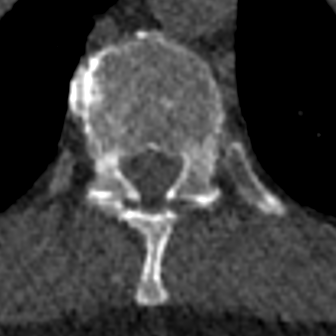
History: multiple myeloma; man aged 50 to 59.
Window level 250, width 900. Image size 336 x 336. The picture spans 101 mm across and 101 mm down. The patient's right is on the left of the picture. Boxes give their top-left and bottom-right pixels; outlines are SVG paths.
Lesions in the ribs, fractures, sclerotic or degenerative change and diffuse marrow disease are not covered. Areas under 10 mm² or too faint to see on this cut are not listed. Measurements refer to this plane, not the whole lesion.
Spine CT, axial close-up, standard (polyenergetic) image; low-dose technique without contrast.
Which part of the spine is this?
The slice lies in the thoracic spine.
Vertebra: x1=69 y1=30 x2=225 y2=204.
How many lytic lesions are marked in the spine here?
No focal lytic lesion is marked on this image.